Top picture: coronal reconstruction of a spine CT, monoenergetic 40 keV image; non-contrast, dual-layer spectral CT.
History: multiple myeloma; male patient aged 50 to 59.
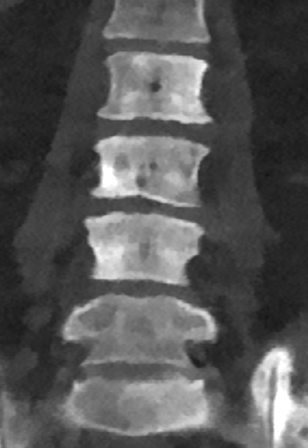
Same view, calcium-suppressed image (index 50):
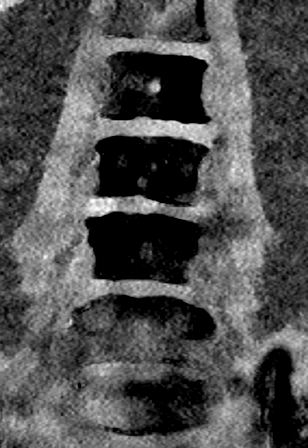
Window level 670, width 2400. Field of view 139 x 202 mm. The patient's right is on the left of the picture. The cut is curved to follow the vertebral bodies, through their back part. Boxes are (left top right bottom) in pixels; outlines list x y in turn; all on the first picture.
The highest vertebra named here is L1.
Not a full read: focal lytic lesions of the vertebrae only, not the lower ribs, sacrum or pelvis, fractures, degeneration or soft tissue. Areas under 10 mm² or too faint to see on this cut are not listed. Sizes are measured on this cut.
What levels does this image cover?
Vertebrae in view: L1 to L5.
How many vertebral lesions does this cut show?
One lytic lesion.
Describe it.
- 5 mm lytic lesion, at (137 177 146 186).